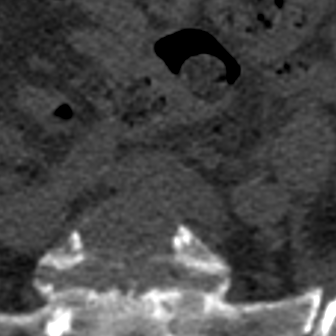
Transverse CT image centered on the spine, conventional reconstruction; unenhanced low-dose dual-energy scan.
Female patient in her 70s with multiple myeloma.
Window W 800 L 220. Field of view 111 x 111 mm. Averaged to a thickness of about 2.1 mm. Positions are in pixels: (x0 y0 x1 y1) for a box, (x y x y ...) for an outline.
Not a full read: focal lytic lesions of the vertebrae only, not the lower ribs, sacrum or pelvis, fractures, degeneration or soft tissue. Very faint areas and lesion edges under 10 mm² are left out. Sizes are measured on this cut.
Region: lumbar spine.
Level: L5.
Vertebra: (43 204 227 271).
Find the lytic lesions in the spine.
- 2.0 x 1.3 cm lytic lesion, at (92 204 149 247).